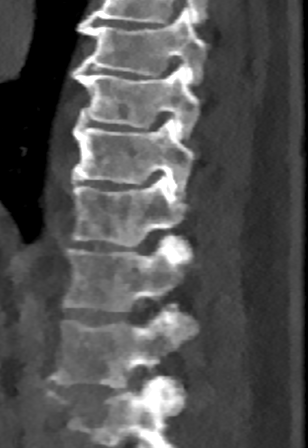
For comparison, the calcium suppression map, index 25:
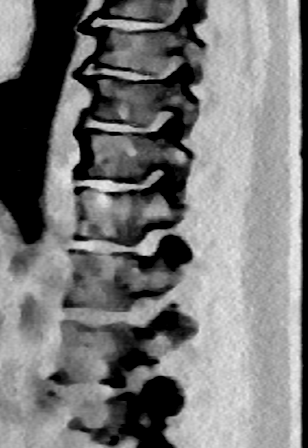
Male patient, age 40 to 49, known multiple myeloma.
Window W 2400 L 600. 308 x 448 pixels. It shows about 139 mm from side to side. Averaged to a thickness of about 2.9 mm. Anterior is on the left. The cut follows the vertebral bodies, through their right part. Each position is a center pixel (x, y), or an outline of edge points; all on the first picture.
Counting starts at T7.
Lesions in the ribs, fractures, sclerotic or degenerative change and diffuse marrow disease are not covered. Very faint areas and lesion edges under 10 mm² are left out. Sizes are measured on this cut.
First image: sagittal reconstruction of a spine CT, 40 keV virtual monoenergetic image; low-dose, no contrast.
Levels shown: T7 to L2.
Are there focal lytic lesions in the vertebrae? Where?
| Finding | Size | Location |
|---|---|---|
| osteolytic lesion | 7 mm | center (123, 110) |
| osteolytic lesion | 5 mm | center (132, 152) |
| osteolytic lesion | 13 mm | center (96, 202) |
| osteolytic lesion | 8 mm | center (106, 228) |
| osteolytic lesion | 12 mm | center (125, 207) |
| osteolytic lesion | 11 mm | center (155, 209) |
| osteolytic lesion | 11 mm | center (96, 367) |
| osteolytic lesion | 26 mm | center (79, 415) |